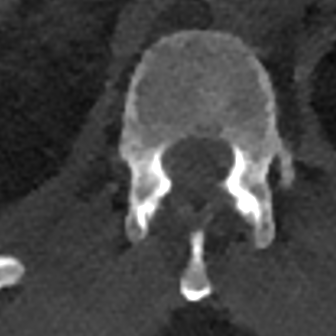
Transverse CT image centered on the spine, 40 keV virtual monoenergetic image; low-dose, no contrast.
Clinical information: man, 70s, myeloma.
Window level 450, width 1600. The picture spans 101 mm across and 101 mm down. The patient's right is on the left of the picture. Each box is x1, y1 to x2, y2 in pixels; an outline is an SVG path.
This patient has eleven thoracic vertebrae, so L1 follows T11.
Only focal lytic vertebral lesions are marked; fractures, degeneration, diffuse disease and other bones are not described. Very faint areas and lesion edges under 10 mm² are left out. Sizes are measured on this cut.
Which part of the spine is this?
Region: thoracic and lumbar spine.
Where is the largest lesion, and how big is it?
No lytic lesion is recorded on this cut.